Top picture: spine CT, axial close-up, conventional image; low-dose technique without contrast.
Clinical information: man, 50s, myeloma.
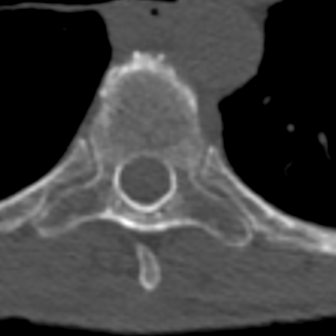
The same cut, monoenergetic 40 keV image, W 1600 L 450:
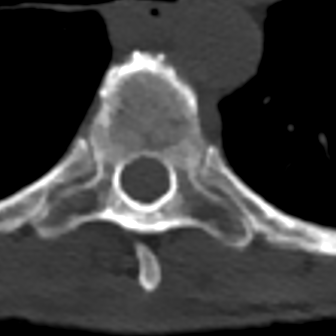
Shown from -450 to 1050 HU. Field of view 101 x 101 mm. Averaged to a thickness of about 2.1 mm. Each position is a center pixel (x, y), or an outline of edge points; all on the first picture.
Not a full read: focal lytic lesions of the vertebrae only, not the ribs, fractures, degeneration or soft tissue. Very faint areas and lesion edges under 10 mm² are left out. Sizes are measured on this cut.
The slice lies in the thoracic spine.
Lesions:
No lytic lesion was outlined on this cut.